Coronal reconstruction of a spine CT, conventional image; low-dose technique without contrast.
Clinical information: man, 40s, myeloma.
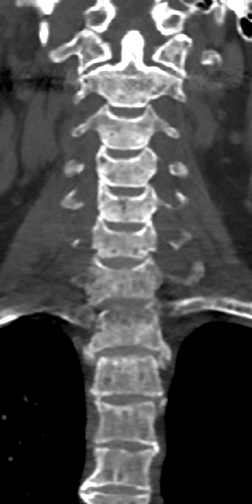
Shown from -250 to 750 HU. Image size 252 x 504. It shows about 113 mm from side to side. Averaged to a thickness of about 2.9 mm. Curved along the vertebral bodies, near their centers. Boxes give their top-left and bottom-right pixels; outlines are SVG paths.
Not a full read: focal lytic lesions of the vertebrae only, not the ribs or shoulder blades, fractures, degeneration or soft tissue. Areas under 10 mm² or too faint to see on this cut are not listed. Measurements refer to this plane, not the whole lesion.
Vertebrae in view: C1 to T5.
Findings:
Focal lytic lesion, 5 x 3 mm, at x1=87 y1=274 x2=95 y2=283. Focal lytic lesion, 5 x 4 mm, at x1=104 y1=470 x2=112 y2=480. 7 x 4 mm focal lytic lesion, at x1=126 y1=459 x2=140 y2=468.
Total: three focal lytic lesions. Largest: 7 x 4 mm.